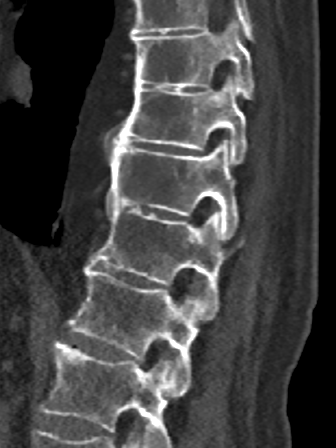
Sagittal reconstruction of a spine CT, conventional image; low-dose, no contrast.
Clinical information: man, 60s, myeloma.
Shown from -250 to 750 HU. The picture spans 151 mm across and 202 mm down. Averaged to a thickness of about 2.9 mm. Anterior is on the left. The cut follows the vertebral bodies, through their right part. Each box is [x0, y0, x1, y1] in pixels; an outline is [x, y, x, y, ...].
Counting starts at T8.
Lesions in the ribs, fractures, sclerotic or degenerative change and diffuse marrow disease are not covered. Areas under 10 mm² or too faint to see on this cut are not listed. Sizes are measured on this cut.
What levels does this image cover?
Vertebrae in view: T8 to L3.
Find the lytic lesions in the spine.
- Focal lytic lesion, partly visible, at [143, 0, 177, 25].
- Focal lytic lesion, 20 x 17 mm, outline [166, 40, 172, 40, 175, 44, 183, 47, 186, 54, 184, 75, 176, 81, 171, 81, 166, 76, 162, 80, 153, 80, 148, 72, 148, 52, 153, 45, 160, 45].
- Focal lytic lesion, 17 x 13 mm, at [143, 95, 179, 123].
- Focal lytic lesion, 31 x 22 mm, outline [143, 155, 172, 158, 175, 164, 181, 160, 186, 162, 186, 176, 178, 184, 181, 195, 177, 203, 155, 203, 150, 195, 133, 199, 124, 192, 124, 177, 130, 171, 133, 156].
- Focal lytic lesion, 6 x 5 mm, at [207, 171, 218, 181].
- Focal lytic lesion, 24 x 18 mm, outline [122, 214, 165, 224, 164, 244, 160, 246, 160, 249, 159, 245, 155, 243, 147, 248, 146, 253, 127, 254, 120, 250, 114, 237, 117, 222].
- Focal lytic lesion, 36 x 20 mm, outline [97, 280, 113, 284, 125, 292, 130, 290, 138, 295, 148, 296, 160, 308, 156, 316, 160, 326, 155, 327, 152, 323, 148, 327, 141, 325, 129, 334, 120, 325, 118, 330, 116, 323, 106, 328, 103, 311, 99, 311, 97, 317, 92, 319, 94, 304, 91, 298].
- Focal lytic lesion, 6 x 5 mm, at [139, 392, 150, 403].